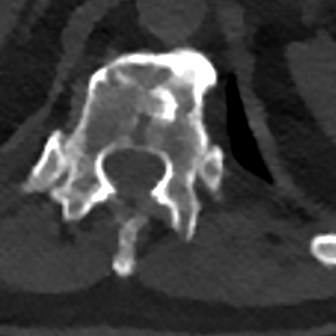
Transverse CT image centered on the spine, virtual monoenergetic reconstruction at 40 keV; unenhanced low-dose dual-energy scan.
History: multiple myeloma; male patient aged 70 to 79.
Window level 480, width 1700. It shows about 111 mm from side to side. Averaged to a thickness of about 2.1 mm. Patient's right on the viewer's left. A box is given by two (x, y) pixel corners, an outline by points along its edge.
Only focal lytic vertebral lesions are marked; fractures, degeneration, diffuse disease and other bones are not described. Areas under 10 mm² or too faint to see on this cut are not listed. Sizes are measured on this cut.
Region: thoracic spine.
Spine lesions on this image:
No lytic lesion was outlined on this cut.